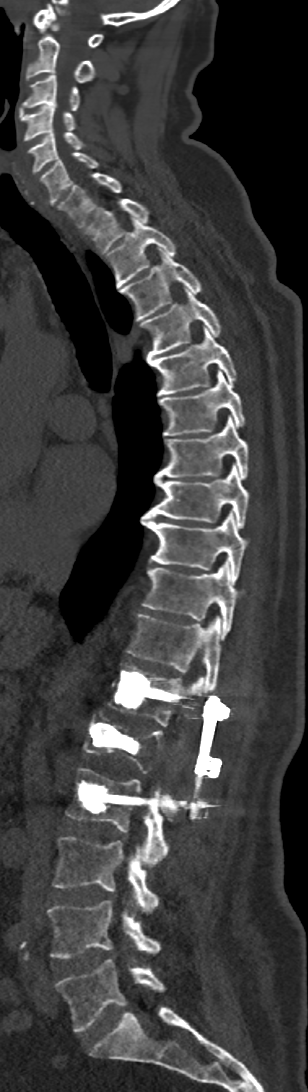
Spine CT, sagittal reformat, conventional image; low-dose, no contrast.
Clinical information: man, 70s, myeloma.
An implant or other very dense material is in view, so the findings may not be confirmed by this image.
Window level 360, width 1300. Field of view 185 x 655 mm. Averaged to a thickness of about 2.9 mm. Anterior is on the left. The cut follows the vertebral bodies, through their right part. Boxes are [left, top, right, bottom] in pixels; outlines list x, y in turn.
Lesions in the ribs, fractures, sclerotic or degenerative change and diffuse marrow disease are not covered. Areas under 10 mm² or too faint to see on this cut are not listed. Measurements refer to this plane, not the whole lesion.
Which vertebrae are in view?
Vertebrae in view: C1 to L5.
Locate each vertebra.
C1: [34, 5, 103, 47]
C2: [26, 35, 93, 82]
C3: [24, 74, 79, 110]
C4: [19, 105, 74, 140]
C5: [29, 131, 80, 172]
C6: [41, 153, 98, 204]
C7: [57, 172, 121, 227]
T1: [84, 199, 148, 252]
T2: [106, 218, 175, 287]
T3: [120, 251, 201, 319]
T4: [142, 291, 220, 357]
T5: [146, 328, 235, 394]
T6: [159, 372, 245, 434]
T7: [158, 417, 248, 478]
T8: [144, 465, 248, 528]
T9: [142, 511, 245, 581]
T10: [143, 560, 238, 635]
T11: [127, 615, 223, 692]
T12: [113, 666, 202, 726]
L1: [83, 720, 162, 773]
L2: [65, 769, 176, 864]
L3: [52, 838, 157, 911]
L4: [47, 902, 160, 958]
L5: [55, 960, 165, 1031]
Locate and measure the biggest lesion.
13 by 8 mm focal osteolytic lesion, at [181, 490, 197, 509].
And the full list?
- 8 by 6 mm focal osteolytic lesion, at [70, 196, 79, 206].
- 6 by 4 mm focal osteolytic lesion, at [188, 400, 196, 407].
- 13 by 8 mm focal osteolytic lesion, at [181, 490, 197, 509].
- 9 by 4 mm focal osteolytic lesion, at [160, 645, 166, 659].